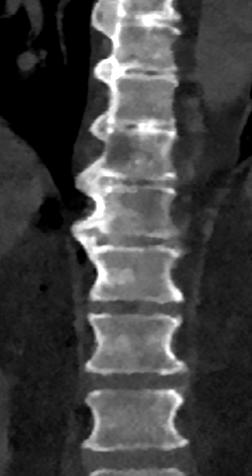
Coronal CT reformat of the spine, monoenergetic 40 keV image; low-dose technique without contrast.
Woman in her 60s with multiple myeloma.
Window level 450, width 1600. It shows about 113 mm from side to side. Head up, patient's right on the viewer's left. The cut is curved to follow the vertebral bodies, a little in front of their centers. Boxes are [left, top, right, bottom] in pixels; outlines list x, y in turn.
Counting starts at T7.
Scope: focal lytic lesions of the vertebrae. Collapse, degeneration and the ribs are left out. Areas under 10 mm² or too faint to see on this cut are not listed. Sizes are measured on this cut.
The image shows T7 to L3.
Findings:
- Lytic lesion, 1.5 x 1.2 cm, at [107, 132, 134, 163].